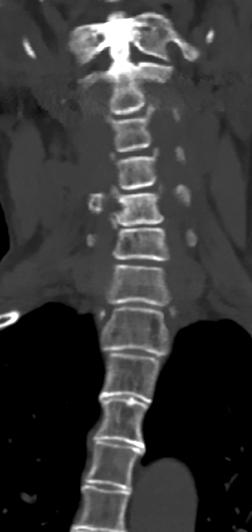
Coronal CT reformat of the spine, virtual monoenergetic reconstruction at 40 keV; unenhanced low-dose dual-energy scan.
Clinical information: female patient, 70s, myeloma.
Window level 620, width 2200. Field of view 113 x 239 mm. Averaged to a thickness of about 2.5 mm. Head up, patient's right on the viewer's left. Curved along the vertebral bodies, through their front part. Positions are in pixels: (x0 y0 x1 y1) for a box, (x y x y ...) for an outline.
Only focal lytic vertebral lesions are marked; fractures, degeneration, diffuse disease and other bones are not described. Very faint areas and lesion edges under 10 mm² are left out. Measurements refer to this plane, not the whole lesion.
Vertebrae in view: C1 to T5.
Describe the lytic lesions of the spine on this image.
Lytic lesion, 7 x 5 mm, at (122 237 133 251). 14 x 6 mm lytic lesion, at (148 316 160 346). 17 x 11 mm lytic lesion, outline (120 360 139 361 141 363 141 373 143 375 141 390 137 389 137 382 134 379 132 381 132 389 129 389 126 386 123 389 120 388 120 382 131 374 127 369 121 368 119 363). 9 x 6 mm lytic lesion, at (120 407 132 424). 15 x 9 mm lytic lesion, outline (104 448 109 448 112 451 112 462 116 472 115 475 111 475 112 473 107 471 104 474 106 478 102 479 96 478 95 474 101 466 100 462).
Total: five lytic lesions. The largest measures 17 x 11 mm.